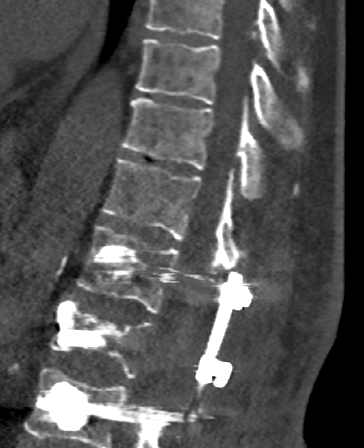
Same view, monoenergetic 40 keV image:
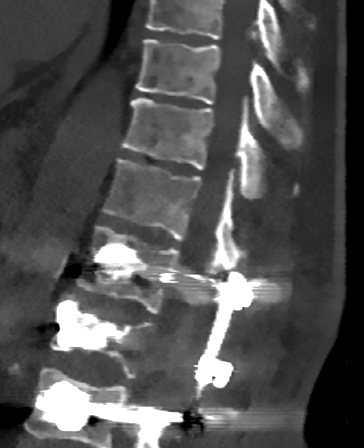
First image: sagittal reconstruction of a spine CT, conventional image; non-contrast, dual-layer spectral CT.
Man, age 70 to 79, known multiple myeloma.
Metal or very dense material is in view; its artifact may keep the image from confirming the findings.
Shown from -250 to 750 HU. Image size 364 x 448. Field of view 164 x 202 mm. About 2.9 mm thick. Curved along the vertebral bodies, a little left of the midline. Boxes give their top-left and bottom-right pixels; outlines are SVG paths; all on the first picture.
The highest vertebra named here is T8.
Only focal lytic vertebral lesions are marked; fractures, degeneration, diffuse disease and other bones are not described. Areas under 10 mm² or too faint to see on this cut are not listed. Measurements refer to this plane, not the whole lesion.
Levels shown: T8 to L2.
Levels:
T8: x1=147 y1=0 x2=306 y2=88; T9: x1=136 y1=40 x2=302 y2=148; T10: x1=123 y1=99 x2=262 y2=198; T11: x1=103 y1=160 x2=239 y2=268; T12: x1=77 y1=227 x2=178 y2=312; L1: x1=51 y1=300 x2=154 y2=377; L2: x1=25 y1=368 x2=168 y2=447
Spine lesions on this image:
- Osteolytic lesion, 6 by 3 mm, at x1=149 y1=76 x2=156 y2=86.